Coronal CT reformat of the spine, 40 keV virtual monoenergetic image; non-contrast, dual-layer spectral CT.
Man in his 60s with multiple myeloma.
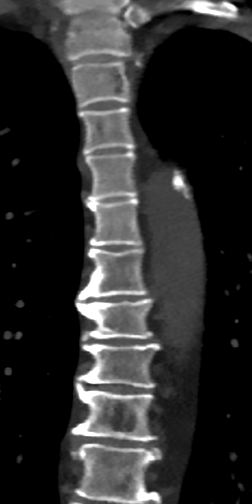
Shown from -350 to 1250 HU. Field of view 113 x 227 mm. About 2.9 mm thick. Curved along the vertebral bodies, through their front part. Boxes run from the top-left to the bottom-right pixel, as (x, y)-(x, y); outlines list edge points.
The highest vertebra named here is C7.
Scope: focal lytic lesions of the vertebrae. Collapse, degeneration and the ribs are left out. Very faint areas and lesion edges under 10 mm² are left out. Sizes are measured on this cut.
Vertebrae in view: C7 to T10.
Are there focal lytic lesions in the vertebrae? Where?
- 9 mm osteolytic lesion, at (101, 404)-(104, 424).
- 14 mm osteolytic lesion, at (110, 401)-(135, 431).